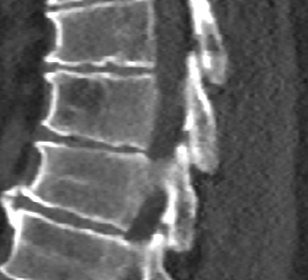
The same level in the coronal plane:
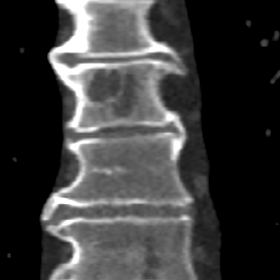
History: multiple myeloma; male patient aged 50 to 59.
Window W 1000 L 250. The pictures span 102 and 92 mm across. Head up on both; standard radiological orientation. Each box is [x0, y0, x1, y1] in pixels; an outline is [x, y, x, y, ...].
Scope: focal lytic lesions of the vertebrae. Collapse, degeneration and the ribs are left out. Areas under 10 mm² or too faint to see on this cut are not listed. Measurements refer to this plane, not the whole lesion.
Spine CT, one level in sagittal and coronal reformats, standard (polyenergetic) image; non-contrast, dual-layer spectral CT.
Region: thoracic spine.
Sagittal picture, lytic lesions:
14 x 10 mm focal osteolytic lesion, at [62, 78, 102, 115]; mean about 20 HU.
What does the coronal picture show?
17 x 15 mm focal osteolytic lesion, at [88, 71, 135, 117]; mean about 30 HU. Focal osteolytic lesion, partly visible, outline [148, 241, 152, 243, 152, 253, 160, 264, 153, 271, 155, 279, 141, 279, 141, 274, 147, 269, 145, 258, 149, 253]; mean about 30 HU.
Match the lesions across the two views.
Sagittal [62, 78, 102, 115] matches coronal [88, 71, 135, 117]; AP 13 mm, transverse 16 mm, craniocaudal 15 mm.